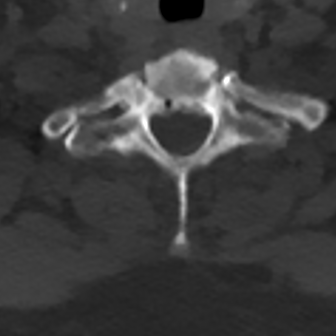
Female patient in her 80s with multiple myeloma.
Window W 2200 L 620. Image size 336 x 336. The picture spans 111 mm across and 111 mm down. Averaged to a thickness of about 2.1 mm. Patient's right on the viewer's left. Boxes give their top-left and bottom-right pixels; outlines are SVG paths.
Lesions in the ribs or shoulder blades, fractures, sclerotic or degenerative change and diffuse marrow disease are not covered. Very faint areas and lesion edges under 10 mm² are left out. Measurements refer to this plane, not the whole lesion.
Axial CT slice, enlarged on the vertebra, virtual monoenergetic reconstruction at 40 keV; low-dose, no contrast.
Cervical and thoracic spine.
Vertebra: x1=66 y1=85 x2=287 y2=199.
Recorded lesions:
No lytic lesion is recorded on this cut.